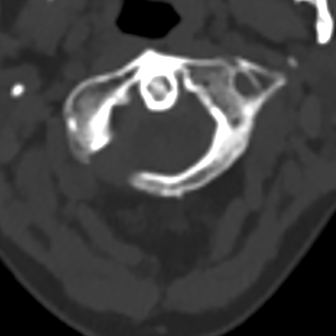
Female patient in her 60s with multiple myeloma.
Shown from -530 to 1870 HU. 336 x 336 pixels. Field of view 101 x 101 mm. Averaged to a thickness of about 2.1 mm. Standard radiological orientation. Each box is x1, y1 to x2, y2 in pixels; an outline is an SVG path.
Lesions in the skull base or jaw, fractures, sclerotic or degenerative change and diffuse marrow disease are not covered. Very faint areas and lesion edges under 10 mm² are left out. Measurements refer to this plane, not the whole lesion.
Axial CT of the spine, zoomed in, monoenergetic 40 keV image; non-contrast, dual-layer spectral CT.
Levels in the slice: C1 and C2.
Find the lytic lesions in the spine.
No lytic lesion was outlined on this cut.